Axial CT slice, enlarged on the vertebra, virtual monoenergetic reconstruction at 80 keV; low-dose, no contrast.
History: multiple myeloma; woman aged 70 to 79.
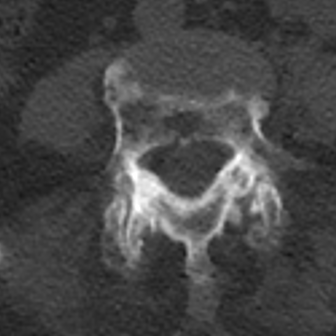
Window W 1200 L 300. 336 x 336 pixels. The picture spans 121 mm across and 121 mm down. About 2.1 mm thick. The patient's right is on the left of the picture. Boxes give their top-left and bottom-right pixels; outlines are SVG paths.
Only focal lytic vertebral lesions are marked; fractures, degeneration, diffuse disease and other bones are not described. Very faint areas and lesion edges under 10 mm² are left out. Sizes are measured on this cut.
Region: lumbar spine.
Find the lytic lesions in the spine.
| Label | Size on this cut | Position |
|---|---|---|
| focal lytic lesion | 13 x 9 mm | x1=120 y1=102 x2=152 y2=134 |
| focal lytic lesion | 13 x 8 mm | x1=164 y1=111 x2=198 y2=134 |